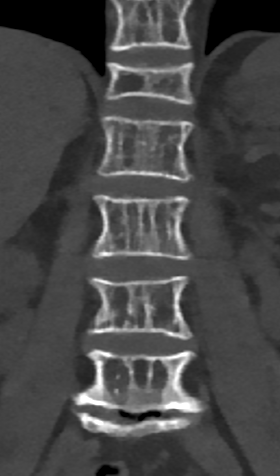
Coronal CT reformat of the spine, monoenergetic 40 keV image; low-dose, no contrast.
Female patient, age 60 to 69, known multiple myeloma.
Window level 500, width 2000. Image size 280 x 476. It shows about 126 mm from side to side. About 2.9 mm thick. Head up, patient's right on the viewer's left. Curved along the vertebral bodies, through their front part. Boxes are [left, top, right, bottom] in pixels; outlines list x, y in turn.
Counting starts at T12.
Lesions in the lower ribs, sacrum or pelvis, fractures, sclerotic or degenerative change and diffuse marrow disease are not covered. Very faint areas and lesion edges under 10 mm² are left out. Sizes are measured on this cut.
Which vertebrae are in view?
Levels shown: T12 to L5.
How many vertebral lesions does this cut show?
Six lytic lesions.
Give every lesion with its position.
Lytic lesion, 17 x 8 mm, seen as 4 separate areas, of which the first was measured, outline [168, 6, 176, 14, 174, 20, 178, 27, 178, 35, 174, 42, 167, 41, 162, 34, 164, 11], [133, 26, 148, 41], [138, 4, 148, 22] and [151, 10, 157, 20].
Lytic lesion, 14 x 10 mm, seen as 2 separate areas, of which the first was measured, outline [121, 71, 125, 74, 134, 73, 138, 76, 142, 76, 143, 86, 136, 91, 115, 92, 115, 83, 118, 80, 118, 75] and [153, 75, 178, 91].
Lytic lesion, 21 x 10 mm, seen as 2 separate areas, of which the first was measured, outline [161, 126, 176, 126, 180, 128, 178, 132, 167, 136, 167, 139, 174, 141, 176, 146, 176, 156, 173, 162, 174, 169, 171, 172, 162, 168, 164, 145, 157, 140, 157, 134, 161, 130] and outline [129, 126, 136, 126, 138, 132, 133, 137, 134, 152, 131, 155, 132, 161, 128, 167, 123, 162, 125, 158, 123, 139, 127, 135, 126, 129].
Lytic lesion, 23 x 8 mm, seen as 5 separate areas, of which the first was measured, outline [160, 204, 165, 206, 165, 214, 167, 216, 165, 220, 165, 233, 167, 238, 173, 241, 176, 246, 175, 252, 162, 251, 160, 249, 160, 235, 157, 231, 157, 224, 155, 222, 155, 213], outline [116, 207, 118, 207, 122, 213, 120, 216, 120, 223, 124, 230, 117, 236, 124, 239, 126, 245, 124, 248, 118, 248, 116, 246, 114, 241, 116, 238, 110, 230, 110, 212], [129, 221, 137, 248], [142, 209, 148, 231] and [127, 204, 136, 216].
Lytic lesion, 22 x 12 mm, seen as 2 separate areas, of which the first was measured, outline [167, 283, 172, 286, 172, 323, 178, 325, 178, 331, 174, 331, 169, 325, 153, 325, 155, 304, 151, 301, 151, 293, 153, 289] and outline [116, 286, 125, 288, 128, 293, 126, 311, 130, 316, 136, 314, 136, 305, 138, 303, 143, 306, 142, 326, 139, 326, 136, 321, 129, 320, 125, 320, 121, 326, 114, 323, 118, 313, 112, 307, 110, 301, 114, 295].
Lytic lesion, 16 x 11 mm, seen as 3 separate areas, of which the first was measured, outline [116, 358, 121, 360, 128, 369, 128, 375, 130, 377, 130, 380, 123, 391, 120, 391, 117, 388, 108, 388, 109, 382, 106, 379, 103, 370, 103, 364, 105, 362], outline [155, 361, 162, 363, 167, 373, 167, 378, 162, 388, 154, 388, 151, 384, 153, 379, 153, 364] and outline [141, 359, 148, 361, 148, 369, 146, 372, 146, 381, 139, 385, 134, 378, 134, 361].